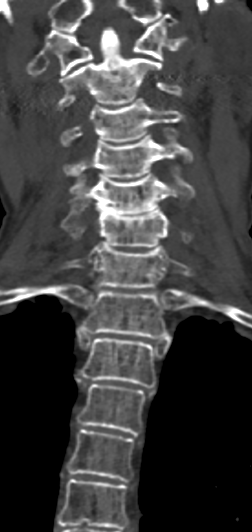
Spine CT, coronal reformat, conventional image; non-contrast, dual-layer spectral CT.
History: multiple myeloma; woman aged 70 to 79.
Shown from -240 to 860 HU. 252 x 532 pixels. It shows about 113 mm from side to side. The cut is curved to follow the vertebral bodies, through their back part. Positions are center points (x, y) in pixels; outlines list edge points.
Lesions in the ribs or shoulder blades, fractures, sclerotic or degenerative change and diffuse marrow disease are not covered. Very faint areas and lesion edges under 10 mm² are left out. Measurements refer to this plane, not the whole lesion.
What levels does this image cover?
Levels shown: C1 to T5.
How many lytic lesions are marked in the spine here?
Four osteolytic lesions.
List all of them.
Osteolytic lesion, 5 by 3 mm, at center (73, 54).
Osteolytic lesion, 8 by 3 mm, at center (133, 356).
Osteolytic lesion, 15 by 5 mm, at center (83, 452); about 10 HU inside.
Osteolytic lesion, 8 by 5 mm, seen as 2 separate areas, of which the first was measured, center (75, 502) and center (93, 506).